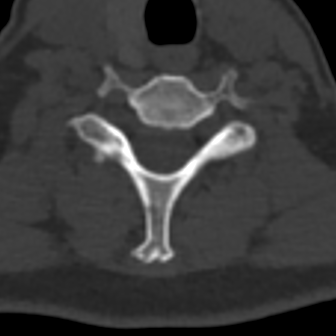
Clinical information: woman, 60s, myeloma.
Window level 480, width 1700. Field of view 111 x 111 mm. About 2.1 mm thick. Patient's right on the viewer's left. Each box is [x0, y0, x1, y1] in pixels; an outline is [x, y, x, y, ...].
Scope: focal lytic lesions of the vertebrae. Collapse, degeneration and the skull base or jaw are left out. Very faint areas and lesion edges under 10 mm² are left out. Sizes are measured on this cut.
Axial CT slice, enlarged on the vertebra, standard (polyenergetic) image; unenhanced low-dose dual-energy scan.
Cervical spine.
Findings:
No lytic lesion is recorded on this cut.